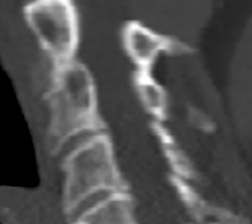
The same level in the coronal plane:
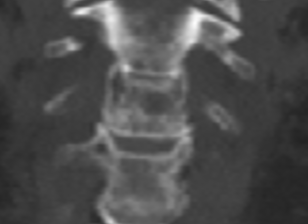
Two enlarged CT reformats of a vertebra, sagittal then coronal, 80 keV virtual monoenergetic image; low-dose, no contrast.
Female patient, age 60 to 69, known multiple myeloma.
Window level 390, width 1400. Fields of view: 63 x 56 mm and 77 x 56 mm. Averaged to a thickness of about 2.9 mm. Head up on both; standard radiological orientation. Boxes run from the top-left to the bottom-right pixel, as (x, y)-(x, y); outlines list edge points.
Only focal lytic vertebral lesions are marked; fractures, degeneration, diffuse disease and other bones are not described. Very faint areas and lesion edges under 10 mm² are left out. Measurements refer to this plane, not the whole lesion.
The pictures show the cervical spine.
Centered on C3. Also in view: C1, C2, C4 and C5.
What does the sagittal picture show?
Focal lytic lesion, 4 mm, at (40, 21)-(54, 35).
Focal lytic lesion, 6 mm, at (66, 76)-(80, 98).
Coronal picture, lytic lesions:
Focal lytic lesion, 6 mm, at (113, 74)-(123, 97).
Focal lytic lesion, 7 mm, at (144, 94)-(169, 114).
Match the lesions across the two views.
The lesion at (66, 76)-(80, 98) (sagittal) is the one at (113, 74)-(123, 97) (coronal): 4 mm front to back, 3 mm side to side, 6 mm tall.